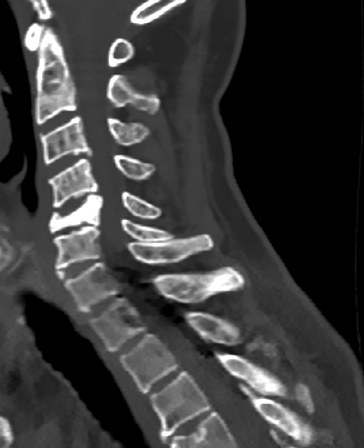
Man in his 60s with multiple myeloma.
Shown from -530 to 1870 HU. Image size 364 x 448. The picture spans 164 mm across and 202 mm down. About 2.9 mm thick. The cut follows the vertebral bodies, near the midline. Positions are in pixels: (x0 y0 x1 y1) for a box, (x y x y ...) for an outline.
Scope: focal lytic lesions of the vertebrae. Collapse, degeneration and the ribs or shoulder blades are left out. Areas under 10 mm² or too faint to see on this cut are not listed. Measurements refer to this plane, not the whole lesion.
Spine CT, sagittal reformat, monoenergetic 40 keV image; non-contrast, dual-layer spectral CT.
Levels shown: C1 to T4.
Lesions:
Focal osteolytic lesion, 8 x 4 mm, at (120 315 136 326).